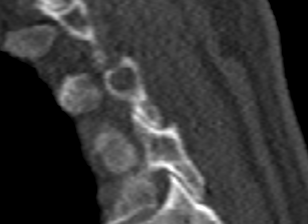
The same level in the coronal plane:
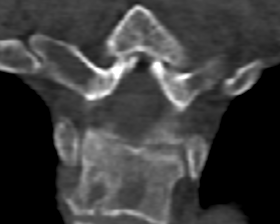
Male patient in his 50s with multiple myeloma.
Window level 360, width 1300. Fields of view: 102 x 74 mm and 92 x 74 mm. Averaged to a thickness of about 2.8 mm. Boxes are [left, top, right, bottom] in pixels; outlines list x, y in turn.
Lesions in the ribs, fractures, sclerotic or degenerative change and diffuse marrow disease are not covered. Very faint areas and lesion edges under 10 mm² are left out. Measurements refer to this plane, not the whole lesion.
Spine CT, one level in sagittal and coronal reformats, standard (polyenergetic) image; unenhanced low-dose dual-energy scan.
Region: thoracic spine.
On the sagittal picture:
[{"label": "osteolytic lesion", "size": "0.6 x 0.5 cm", "location": "[67, 8, 82, 26]"},
{"label": "osteolytic lesion", "size": "0.8 x 0.6 cm", "location": "[114, 68, 133, 90]"},
{"label": "osteolytic lesion", "size": "0.5 x 0.4 cm", "location": "[137, 191, 152, 202]"}]
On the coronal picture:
[{"label": "osteolytic lesion", "size": "1.8 x 0.6 cm", "location": "outline [51, 43, 63, 47, 71, 56, 89, 68, 90, 76, 81, 83, 69, 76, 49, 57, 46, 45]"},
{"label": "osteolytic lesion", "size": "0.5 x 0.4 cm", "location": "[189, 75, 202, 89]"},
{"label": "osteolytic lesion", "size": "1.3 x 0.8 cm", "location": "seen as 2 separate areas, of which the first was measured, [116, 173, 146, 209] and outline [99, 182, 104, 184, 103, 196, 96, 199, 95, 206, 84, 207, 82, 205, 88, 198, 91, 185]"}]
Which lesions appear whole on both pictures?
Sagittal [114, 68, 133, 90] matches coronal [46, 43, 91, 83]; AP 6 mm, transverse 15 mm, craniocaudal 13 mm.